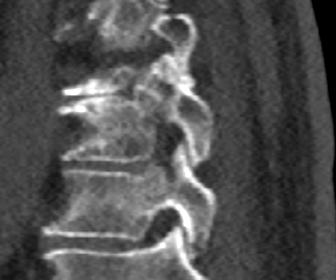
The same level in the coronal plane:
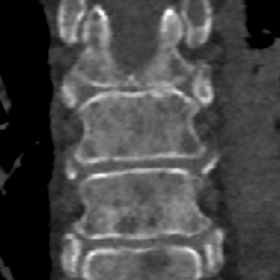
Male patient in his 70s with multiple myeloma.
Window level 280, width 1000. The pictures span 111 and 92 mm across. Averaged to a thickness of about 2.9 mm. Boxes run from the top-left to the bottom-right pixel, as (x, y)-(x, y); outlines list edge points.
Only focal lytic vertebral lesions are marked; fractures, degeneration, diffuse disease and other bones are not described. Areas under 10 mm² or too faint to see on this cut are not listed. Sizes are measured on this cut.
Two enlarged CT reformats of a vertebra, sagittal then coronal, conventional image; low-dose technique without contrast.
Thoracic spine.
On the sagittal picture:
- 8 by 6 mm lytic lesion, at (124, 138)-(147, 156).
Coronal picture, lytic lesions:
7 by 5 mm lytic lesion, at (181, 134)-(198, 152).
7 by 5 mm lytic lesion, at (118, 217)-(138, 233).
10 by 7 mm lytic lesion, at (140, 253)-(169, 275).
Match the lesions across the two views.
The lesion at (124, 138)-(147, 156) (sagittal) is the one at (181, 134)-(198, 152) (coronal): 8 mm front to back, 6 mm side to side, 6 mm tall.